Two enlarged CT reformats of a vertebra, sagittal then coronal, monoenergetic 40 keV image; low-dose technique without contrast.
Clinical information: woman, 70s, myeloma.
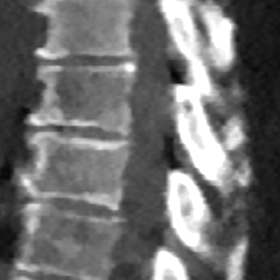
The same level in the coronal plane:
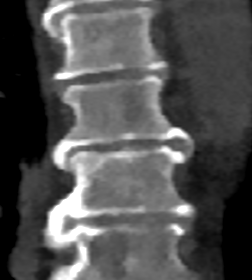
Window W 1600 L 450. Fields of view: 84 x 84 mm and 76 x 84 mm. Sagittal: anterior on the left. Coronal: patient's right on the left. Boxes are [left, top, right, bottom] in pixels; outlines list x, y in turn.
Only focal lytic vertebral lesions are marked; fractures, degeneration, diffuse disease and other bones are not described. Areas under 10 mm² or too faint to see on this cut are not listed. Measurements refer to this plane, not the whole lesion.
Thoracic spine.
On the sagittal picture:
Focal osteolytic lesion, 11 x 8 mm, at [56, 78, 84, 113].
Focal osteolytic lesion, 6 x 5 mm, at [73, 224, 88, 244].
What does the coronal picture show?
Focal osteolytic lesion, 10 x 6 mm, at [120, 93, 146, 116].
Focal osteolytic lesion, partly visible, at [90, 230, 133, 279].
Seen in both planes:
Sagittal [56, 78, 84, 113] matches coronal [120, 93, 146, 116]; AP 8 mm, transverse 8 mm, craniocaudal 11 mm.